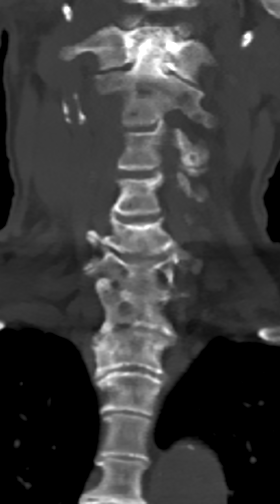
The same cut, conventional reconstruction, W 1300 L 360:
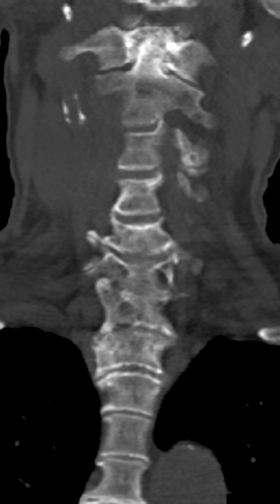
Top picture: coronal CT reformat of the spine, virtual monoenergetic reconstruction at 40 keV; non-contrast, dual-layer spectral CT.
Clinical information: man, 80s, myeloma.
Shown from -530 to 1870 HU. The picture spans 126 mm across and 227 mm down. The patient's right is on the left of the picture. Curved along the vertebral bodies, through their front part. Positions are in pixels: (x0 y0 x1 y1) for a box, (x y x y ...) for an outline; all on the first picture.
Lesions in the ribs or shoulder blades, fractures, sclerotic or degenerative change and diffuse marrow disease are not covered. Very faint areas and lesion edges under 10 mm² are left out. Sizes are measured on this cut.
The image shows C1 to T4.
Recorded lesions:
| Finding | Size | Location |
|---|---|---|
| focal osteolytic lesion | 0.8 x 0.4 cm | (175 93 191 104) |
| focal osteolytic lesion | 0.6 x 0.3 cm | (123 379 136 385) |